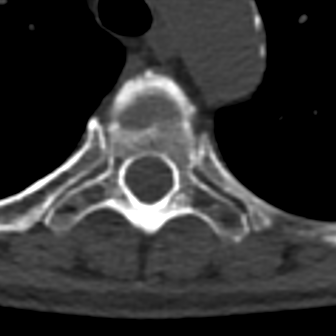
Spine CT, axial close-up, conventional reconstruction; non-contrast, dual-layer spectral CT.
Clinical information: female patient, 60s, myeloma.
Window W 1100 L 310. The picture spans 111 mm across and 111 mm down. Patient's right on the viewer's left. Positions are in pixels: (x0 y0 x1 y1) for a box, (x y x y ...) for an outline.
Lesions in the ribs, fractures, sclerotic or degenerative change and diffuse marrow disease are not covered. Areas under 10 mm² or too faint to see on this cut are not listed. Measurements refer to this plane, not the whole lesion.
Region: thoracic spine.
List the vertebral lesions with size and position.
No lytic lesion is recorded on this cut.